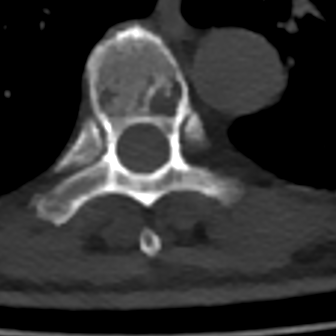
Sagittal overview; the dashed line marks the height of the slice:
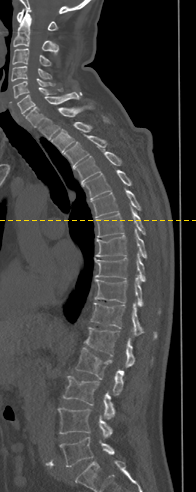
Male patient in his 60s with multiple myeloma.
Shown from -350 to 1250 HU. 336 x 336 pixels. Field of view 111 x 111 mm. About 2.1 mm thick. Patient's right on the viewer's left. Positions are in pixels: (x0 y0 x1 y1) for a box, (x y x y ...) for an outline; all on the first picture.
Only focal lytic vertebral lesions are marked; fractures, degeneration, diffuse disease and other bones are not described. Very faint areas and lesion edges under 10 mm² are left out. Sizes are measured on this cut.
First image: transverse CT image centered on the spine, monoenergetic 40 keV image; low-dose technique without contrast.
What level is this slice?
The slice cuts parts of T6 and T7.
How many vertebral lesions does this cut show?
Two focal lytic lesions.
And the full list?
7 x 4 mm focal lytic lesion, at (99 88 115 107).
13 x 9 mm focal lytic lesion, at (149 82 181 116).